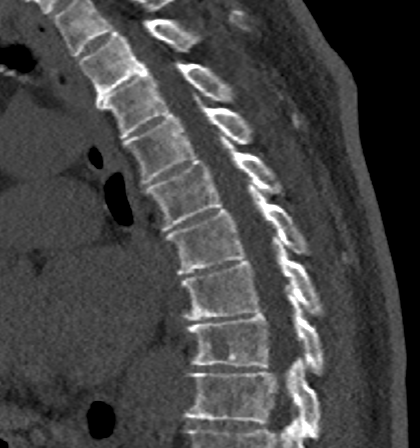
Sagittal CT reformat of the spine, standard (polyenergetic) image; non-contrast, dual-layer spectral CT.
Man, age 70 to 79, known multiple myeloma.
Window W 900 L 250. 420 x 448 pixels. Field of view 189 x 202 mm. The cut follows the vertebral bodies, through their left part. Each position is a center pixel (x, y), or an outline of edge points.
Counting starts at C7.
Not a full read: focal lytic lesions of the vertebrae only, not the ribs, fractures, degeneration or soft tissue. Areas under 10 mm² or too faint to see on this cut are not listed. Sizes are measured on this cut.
Levels shown: C7 to T10.
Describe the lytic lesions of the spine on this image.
- Osteolytic lesion, 5 mm, at center (129, 101).
- Osteolytic lesion, 12 mm, at center (144, 150).
- Osteolytic lesion, 7 mm, at center (175, 211).
- Osteolytic lesion, 16 mm, at center (215, 343).